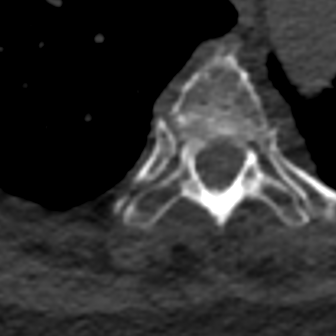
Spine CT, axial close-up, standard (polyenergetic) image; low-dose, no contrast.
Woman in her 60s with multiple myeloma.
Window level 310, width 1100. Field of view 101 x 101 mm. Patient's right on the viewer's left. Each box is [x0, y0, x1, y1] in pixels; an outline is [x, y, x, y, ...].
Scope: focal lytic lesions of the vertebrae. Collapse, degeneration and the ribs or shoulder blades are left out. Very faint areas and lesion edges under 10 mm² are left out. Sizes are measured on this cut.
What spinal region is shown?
Thoracic spine.
Levels in the slice: T3 and T4.
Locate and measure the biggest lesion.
23 by 13 mm osteolytic lesion, outline [215, 69, 236, 74, 234, 84, 238, 91, 249, 93, 256, 110, 255, 117, 248, 117, 234, 102, 237, 97, 236, 91, 226, 91, 222, 85, 212, 88, 206, 104, 195, 102, 183, 107, 182, 100, 186, 93, 202, 80, 209, 82, 211, 72].